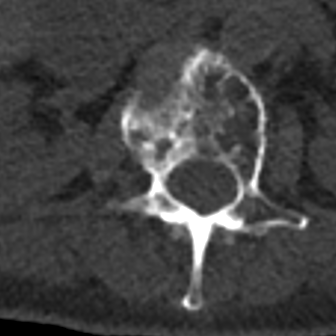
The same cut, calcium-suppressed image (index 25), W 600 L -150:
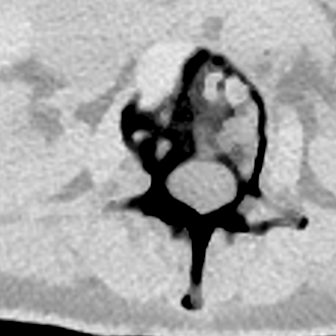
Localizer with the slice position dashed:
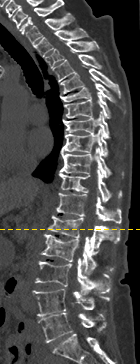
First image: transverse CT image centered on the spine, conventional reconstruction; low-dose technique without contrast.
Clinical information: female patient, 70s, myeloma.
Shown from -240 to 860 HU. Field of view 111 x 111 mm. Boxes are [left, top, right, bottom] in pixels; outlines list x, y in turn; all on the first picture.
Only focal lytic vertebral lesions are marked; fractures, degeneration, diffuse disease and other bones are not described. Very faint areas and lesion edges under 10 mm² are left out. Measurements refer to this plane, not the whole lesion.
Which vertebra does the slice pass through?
Level: L1.
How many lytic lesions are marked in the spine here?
Three focal lytic lesions.
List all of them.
7 x 4 mm focal lytic lesion, at [156, 141, 170, 158].
24 x 14 mm focal lytic lesion, in 3 parts (size of the first), outline [247, 103, 253, 103, 257, 107, 257, 127, 254, 131, 257, 154, 251, 174, 244, 176, 240, 173, 240, 167, 246, 163, 246, 157, 241, 154, 240, 145, 234, 144, 227, 152, 215, 135, 224, 131, 223, 124, 229, 118, 235, 115, 242, 116], [226, 76, 248, 104] and [203, 73, 221, 99].
9 x 5 mm focal lytic lesion, at [246, 206, 272, 223].